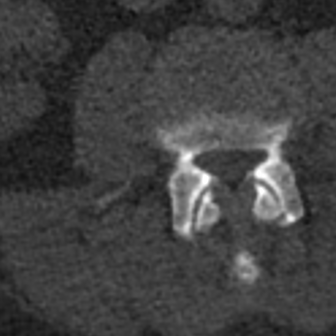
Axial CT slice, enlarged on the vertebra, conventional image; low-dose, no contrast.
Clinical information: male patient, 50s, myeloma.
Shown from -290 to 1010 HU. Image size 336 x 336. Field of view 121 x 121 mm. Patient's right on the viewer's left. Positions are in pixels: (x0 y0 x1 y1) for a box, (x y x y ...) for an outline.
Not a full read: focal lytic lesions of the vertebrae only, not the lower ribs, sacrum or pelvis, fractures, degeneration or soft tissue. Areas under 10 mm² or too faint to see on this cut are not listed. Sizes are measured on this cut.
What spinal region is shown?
The slice lies in the lumbar spine.
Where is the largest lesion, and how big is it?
No lytic lesion was outlined on this cut.